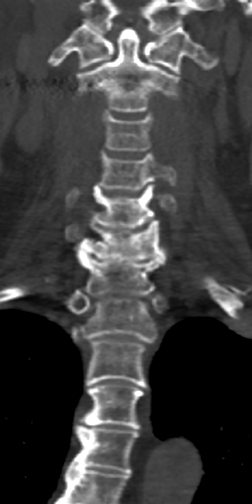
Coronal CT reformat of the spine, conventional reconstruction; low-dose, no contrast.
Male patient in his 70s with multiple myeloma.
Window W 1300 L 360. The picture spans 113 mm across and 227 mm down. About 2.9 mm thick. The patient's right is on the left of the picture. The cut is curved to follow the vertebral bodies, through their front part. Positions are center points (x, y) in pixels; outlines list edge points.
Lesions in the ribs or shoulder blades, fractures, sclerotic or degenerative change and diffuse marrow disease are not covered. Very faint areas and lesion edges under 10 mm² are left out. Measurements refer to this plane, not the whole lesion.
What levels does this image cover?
Vertebrae in view: C1 to T5.
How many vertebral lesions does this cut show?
Two focal lytic lesions.
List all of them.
- Focal lytic lesion, 1.2 x 0.8 cm, at center (131, 82).
- Focal lytic lesion, 0.6 x 0.4 cm, at center (120, 216).